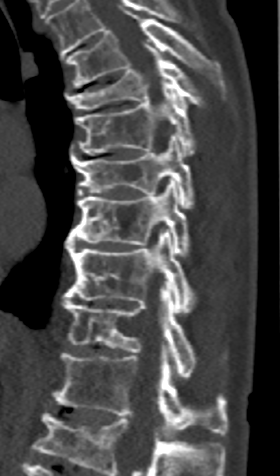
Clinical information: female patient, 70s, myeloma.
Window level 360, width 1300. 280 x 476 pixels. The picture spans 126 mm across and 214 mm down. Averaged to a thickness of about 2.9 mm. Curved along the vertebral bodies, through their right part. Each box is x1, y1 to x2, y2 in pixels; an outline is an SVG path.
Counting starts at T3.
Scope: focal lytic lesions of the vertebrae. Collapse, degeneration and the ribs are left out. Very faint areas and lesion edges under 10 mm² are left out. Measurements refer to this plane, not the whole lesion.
Sagittal CT reformat of the spine, standard (polyenergetic) image; low-dose, no contrast.
The image shows T3 to L2.
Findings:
[{"label": "lytic lesion", "size": "partly visible", "location": "x1=41 y1=0 x2=46 y2=8"},
{"label": "lytic lesion", "size": "10 by 4 mm", "location": "x1=67 y1=13 x2=76 y2=34"},
{"label": "lytic lesion", "size": "10 by 8 mm", "location": "x1=87 y1=52 x2=105 y2=73", "density": "attenuation near 30 HU"},
{"label": "lytic lesion", "size": "14 by 9 mm", "location": "outline M124 116H128L131 120L135 121L137 127L133 134L137 139H134L132 135L128 133L124 123L120 126V131H114L112 129L114 118Z", "density": "attenuation near 30 HU"},
{"label": "lytic lesion", "size": "11 by 8 mm", "location": "x1=117 y1=164 x2=141 y2=181", "density": "attenuation near 20 HU"},
{"label": "lytic lesion", "size": "16 by 9 mm", "location": "seen as 2 separate areas, of which the first was measured, x1=117 y1=204 x2=137 y2=238 and x1=104 y1=213 x2=111 y2=220", "density": "attenuation near -10 HU"},
{"label": "lytic lesion", "size": "16 by 6 mm", "location": "seen as 3 separate areas, of which the first was measured, x1=119 y1=258 x2=133 y2=293, x1=86 y1=257 x2=107 y2=273 and x1=106 y1=278 x2=116 y2=289", "density": "attenuation near 30 HU"},
{"label": "lytic lesion", "size": "13 by 5 mm", "location": "seen as 2 separate areas, of which the first was measured, x1=75 y1=313 x2=89 y2=340 and x1=93 y1=323 x2=101 y2=333", "density": "attenuation near 30 HU"},
{"label": "lytic lesion", "size": "16 by 8 mm", "location": "seen as 2 separate areas, of which the first was measured, x1=78 y1=364 x2=96 y2=399 and x1=98 y1=364 x2=111 y2=381", "density": "attenuation near 30 HU"},
{"label": "lytic lesion", "size": "8 by 5 mm", "location": "x1=95 y1=389 x2=111 y2=400"},
{"label": "lytic lesion", "size": "8 by 5 mm", "location": "x1=62 y1=432 x2=74 y2=444"}]